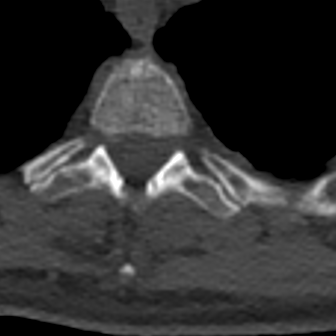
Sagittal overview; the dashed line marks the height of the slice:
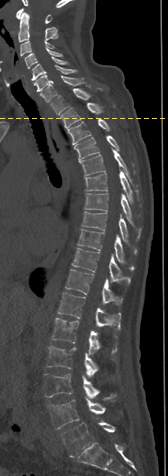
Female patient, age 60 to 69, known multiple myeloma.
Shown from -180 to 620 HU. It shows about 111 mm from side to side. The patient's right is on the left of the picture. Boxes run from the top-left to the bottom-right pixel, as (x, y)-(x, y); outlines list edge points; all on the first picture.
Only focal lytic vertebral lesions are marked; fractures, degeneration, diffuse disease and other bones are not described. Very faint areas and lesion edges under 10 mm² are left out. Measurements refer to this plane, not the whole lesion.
First image: spine CT, axial close-up, 120 keV virtual monoenergetic image; low-dose, no contrast.
The slice cuts parts of T2 and T3.
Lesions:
No lytic lesion is recorded on this cut.